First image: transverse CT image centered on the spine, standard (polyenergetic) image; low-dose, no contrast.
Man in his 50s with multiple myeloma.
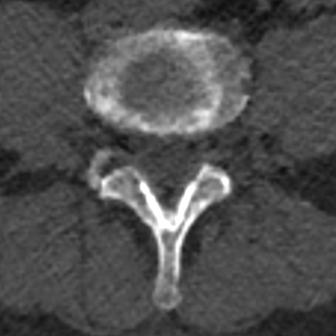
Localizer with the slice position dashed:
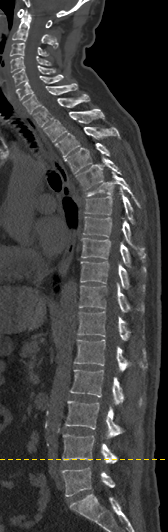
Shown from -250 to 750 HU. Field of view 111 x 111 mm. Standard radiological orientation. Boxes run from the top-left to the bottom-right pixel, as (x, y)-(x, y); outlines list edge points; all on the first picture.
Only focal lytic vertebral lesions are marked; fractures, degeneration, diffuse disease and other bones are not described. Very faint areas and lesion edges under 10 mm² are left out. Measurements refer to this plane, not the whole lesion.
The slice cuts parts of L4 and L5.
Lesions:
[{"label": "focal osteolytic lesion", "size": "0.5 x 0.3 cm", "location": "(241, 78)-(249, 92)"}]